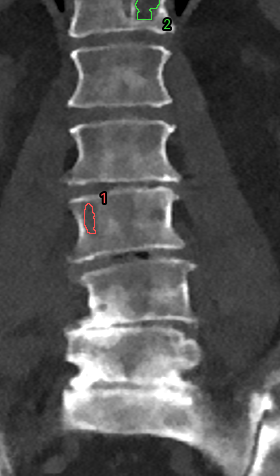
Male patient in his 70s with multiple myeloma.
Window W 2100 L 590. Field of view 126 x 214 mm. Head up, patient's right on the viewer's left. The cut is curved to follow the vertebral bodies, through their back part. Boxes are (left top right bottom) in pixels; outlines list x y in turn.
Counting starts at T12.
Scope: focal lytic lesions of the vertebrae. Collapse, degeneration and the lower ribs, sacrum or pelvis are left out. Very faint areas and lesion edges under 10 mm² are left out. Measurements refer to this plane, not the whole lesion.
Spine CT, coronal reformat, monoenergetic 40 keV image; low-dose, no contrast.
Vertebrae in view: T12 to L5.
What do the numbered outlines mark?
1. 13 by 4 mm focal lytic lesion, at (85 204 94 232).
2. Partly shown focal lytic lesion, at (136 0 158 18).